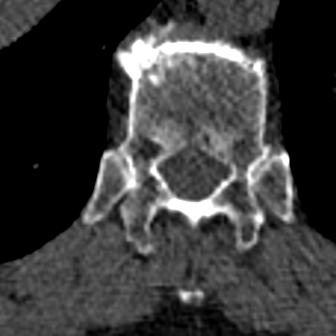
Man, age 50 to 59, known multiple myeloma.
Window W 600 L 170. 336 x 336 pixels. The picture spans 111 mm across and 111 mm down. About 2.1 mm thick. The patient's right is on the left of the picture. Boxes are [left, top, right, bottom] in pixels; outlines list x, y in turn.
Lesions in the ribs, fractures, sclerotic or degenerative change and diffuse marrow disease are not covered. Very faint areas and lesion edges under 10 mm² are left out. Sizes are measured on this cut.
Axial CT of the spine, zoomed in, conventional reconstruction; unenhanced low-dose dual-energy scan.
Region: thoracic spine.
Level: T12.
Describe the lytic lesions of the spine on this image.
| Label | Size on this cut | Position |
|---|---|---|
| focal lytic lesion | 8 x 7 mm | [135, 138, 158, 158] |
| focal lytic lesion | 11 x 7 mm | [224, 180, 247, 211] |